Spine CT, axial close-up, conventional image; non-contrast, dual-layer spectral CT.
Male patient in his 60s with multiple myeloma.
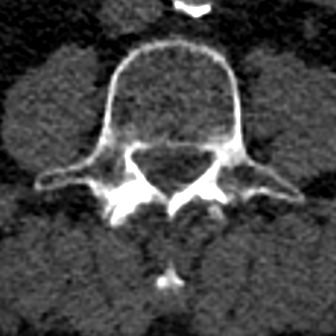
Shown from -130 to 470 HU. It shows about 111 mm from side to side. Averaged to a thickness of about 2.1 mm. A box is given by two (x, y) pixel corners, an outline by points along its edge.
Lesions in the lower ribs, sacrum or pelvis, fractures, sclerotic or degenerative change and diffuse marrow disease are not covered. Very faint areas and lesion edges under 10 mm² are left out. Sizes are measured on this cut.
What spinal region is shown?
The slice lies in the lumbar spine.
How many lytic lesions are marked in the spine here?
One focal osteolytic lesion.
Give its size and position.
- 1.0 x 0.6 cm focal osteolytic lesion, outline (115, 96) (133, 97) (131, 118) (123, 124) (117, 123).